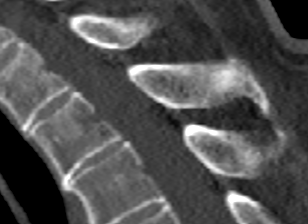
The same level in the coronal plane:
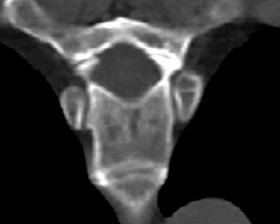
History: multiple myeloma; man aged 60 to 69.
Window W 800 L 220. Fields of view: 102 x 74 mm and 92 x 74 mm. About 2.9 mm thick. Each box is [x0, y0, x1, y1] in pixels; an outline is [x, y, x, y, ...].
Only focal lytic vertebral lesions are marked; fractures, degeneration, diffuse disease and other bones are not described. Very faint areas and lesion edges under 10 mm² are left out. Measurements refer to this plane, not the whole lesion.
Two enlarged CT reformats of a vertebra, sagittal then coronal, 80 keV virtual monoenergetic image; low-dose technique without contrast.
Thoracic spine.
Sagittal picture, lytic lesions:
- 11 by 8 mm focal osteolytic lesion, outline [75, 103, 84, 105, 103, 120, 94, 123, 84, 133, 81, 126, 74, 120, 74, 116, 79, 112, 74, 107].
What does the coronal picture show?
6 by 4 mm focal osteolytic lesion, at [108, 125, 121, 140].
10 by 4 mm focal osteolytic lesion, at [128, 108, 139, 138].
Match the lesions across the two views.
Sagittal [74, 103, 103, 133] matches coronal [128, 108, 139, 138].